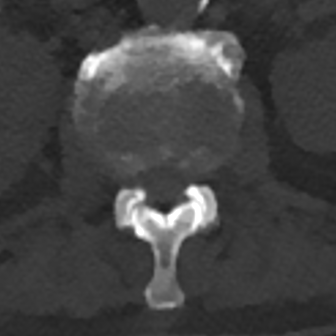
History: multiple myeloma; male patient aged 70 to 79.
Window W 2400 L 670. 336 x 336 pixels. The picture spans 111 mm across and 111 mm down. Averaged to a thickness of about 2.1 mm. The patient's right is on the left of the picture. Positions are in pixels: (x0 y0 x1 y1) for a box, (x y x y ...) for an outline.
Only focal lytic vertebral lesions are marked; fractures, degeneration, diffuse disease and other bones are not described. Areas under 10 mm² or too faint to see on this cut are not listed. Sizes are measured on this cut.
Spine CT, axial close-up, 40 keV virtual monoenergetic image; low-dose, no contrast.
Region: lumbar spine.
Levels in the slice: L1 and L2.
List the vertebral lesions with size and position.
No focal lytic lesion is marked on this image.